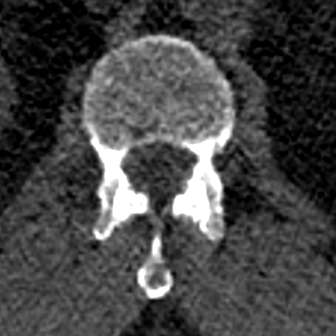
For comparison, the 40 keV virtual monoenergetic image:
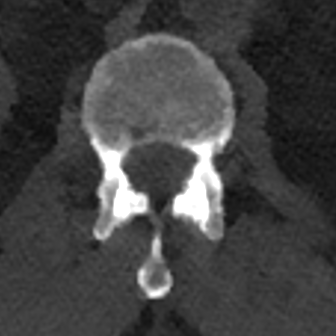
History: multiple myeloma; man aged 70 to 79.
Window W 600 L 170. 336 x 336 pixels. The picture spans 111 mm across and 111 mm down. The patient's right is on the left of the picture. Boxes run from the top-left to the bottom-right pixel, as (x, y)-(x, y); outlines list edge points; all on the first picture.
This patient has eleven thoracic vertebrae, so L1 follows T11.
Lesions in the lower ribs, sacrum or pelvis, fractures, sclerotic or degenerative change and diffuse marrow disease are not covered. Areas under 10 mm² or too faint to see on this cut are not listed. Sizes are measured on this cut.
Top picture: transverse CT image centered on the spine, conventional reconstruction; low-dose, no contrast.
The slice lies in the lumbar spine.
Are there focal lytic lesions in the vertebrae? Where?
Lytic lesion, 5 by 3 mm, at (132, 127)-(142, 138).